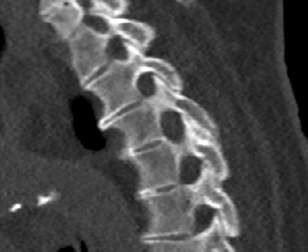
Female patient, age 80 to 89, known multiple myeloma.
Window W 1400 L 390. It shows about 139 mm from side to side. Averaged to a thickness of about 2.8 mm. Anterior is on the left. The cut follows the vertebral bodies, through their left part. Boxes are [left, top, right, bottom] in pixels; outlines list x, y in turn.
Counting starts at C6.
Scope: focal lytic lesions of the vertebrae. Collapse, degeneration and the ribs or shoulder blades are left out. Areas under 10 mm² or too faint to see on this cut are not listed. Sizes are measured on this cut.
Sagittal CT reformat of the spine, conventional image; unenhanced low-dose dual-energy scan.
The image shows C6 to T6.
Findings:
No lytic lesion was outlined on this cut.